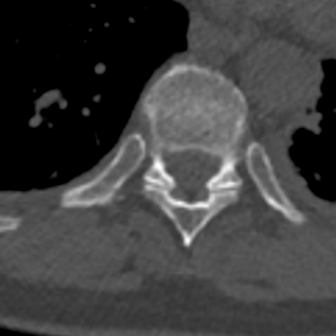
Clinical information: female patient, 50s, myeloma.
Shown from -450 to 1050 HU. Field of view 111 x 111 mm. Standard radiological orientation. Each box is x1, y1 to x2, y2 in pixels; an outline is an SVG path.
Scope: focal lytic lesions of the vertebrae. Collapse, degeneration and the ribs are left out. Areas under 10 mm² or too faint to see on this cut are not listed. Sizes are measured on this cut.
Axial CT of the spine, zoomed in, conventional reconstruction; non-contrast, dual-layer spectral CT.
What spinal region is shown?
The slice lies in the thoracic spine.
Levels in the slice: T9 and T10.
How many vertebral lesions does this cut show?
No focal lytic lesion is marked on this image.